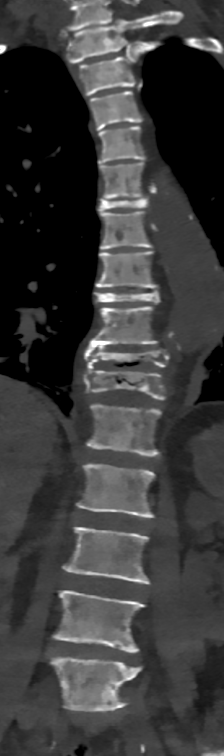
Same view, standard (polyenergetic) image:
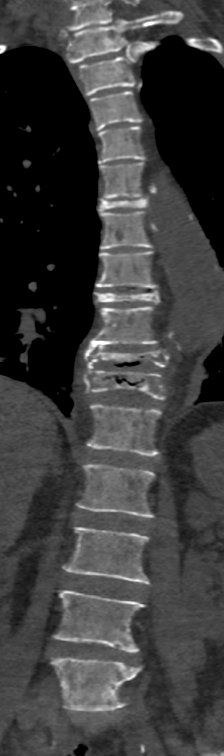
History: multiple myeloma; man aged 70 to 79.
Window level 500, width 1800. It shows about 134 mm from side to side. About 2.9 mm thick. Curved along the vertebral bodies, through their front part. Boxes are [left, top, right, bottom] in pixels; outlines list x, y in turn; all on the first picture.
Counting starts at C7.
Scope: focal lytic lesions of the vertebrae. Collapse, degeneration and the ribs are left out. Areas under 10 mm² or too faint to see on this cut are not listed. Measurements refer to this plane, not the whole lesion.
First image: coronal reconstruction of a spine CT, virtual monoenergetic reconstruction at 40 keV; low-dose, no contrast.
Vertebrae in view: C7 to L5.
Lesions:
6 x 5 mm focal lytic lesion, at [108, 30, 117, 38]. Focal lytic lesion, 7 x 4 mm, at [130, 134, 138, 144]. Focal lytic lesion, 7 x 3 mm, in 2 parts (size of the first), [109, 173, 117, 183] and [126, 178, 129, 192]. Focal lytic lesion, 7 x 6 mm, at [115, 229, 124, 240]. Focal lytic lesion, 6 x 4 mm, at [127, 315, 134, 323]. Focal lytic lesion, 9 x 5 mm, at [151, 354, 164, 361]. Focal lytic lesion, 12 x 7 mm, at [146, 377, 159, 394]. 9 x 7 mm focal lytic lesion, at [71, 597, 84, 609].
In all, eight focal lytic lesions on this image. Largest: 12 x 7 mm.